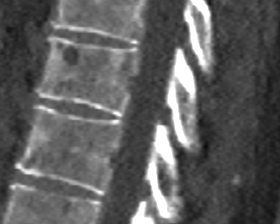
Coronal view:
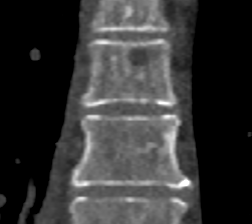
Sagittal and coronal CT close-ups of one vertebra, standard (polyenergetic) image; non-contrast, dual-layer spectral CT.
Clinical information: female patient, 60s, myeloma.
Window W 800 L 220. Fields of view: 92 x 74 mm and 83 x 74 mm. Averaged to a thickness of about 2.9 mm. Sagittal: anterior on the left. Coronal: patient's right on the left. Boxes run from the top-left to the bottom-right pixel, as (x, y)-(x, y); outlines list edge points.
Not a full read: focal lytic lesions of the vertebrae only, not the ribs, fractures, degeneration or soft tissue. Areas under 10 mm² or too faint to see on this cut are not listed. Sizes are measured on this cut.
Thoracic spine.
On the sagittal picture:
- Osteolytic lesion, 6 by 5 mm, at (63, 47)-(78, 64).
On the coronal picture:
- Osteolytic lesion, 8 by 6 mm, at (129, 48)-(151, 65).
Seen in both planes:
The lesion at (63, 47)-(78, 64) (sagittal) is the one at (129, 48)-(151, 65) (coronal): 5 mm front to back, 7 mm side to side, 6 mm tall.